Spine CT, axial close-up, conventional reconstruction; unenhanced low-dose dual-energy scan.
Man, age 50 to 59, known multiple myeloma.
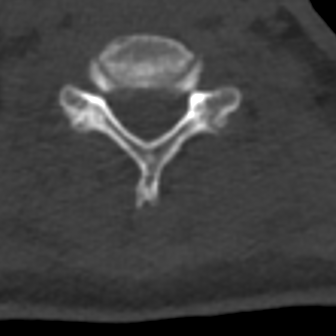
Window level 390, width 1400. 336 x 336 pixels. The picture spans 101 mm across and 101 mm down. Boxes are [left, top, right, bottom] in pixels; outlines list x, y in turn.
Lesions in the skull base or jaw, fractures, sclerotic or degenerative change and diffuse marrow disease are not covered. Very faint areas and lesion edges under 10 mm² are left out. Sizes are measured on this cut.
Cervical spine.
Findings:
No lytic lesion is recorded on this cut.